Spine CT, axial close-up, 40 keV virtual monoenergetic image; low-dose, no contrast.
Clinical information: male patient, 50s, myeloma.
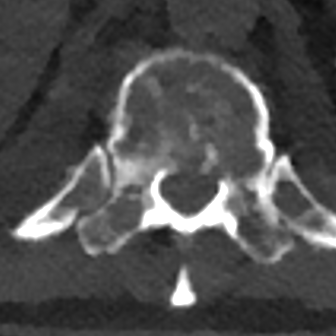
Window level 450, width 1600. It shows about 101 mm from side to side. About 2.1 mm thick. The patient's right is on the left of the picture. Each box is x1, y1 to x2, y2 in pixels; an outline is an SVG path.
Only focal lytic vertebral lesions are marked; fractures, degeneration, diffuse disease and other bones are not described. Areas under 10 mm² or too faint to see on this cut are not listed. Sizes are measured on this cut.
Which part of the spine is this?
Region: thoracic spine.
Vertebra: x1=76 y1=49 x2=292 y2=263.
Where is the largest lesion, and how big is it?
- Lytic lesion, 46 x 33 mm, outline M178 58L191 64L206 61L248 93L255 110L252 144L261 157L258 170L238 177L218 169L213 137L215 128H230L231 105L200 82H188L185 89L201 97V112L214 120V126H200L190 118L184 135L164 126L156 145L142 140L132 152L120 150L132 122L126 100L133 81L163 104L164 91L148 70Z.